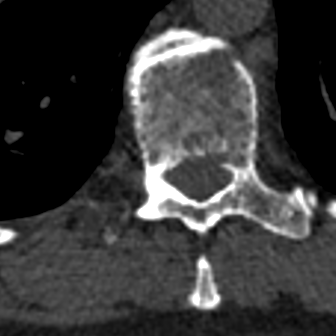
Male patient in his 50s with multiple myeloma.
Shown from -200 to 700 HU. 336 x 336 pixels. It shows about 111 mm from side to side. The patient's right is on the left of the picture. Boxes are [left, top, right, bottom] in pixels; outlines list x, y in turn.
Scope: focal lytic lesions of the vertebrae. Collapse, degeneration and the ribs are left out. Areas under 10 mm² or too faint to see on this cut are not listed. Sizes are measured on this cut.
Axial CT slice, enlarged on the vertebra, conventional image; non-contrast, dual-layer spectral CT.
The slice lies in the thoracic spine.
Levels in the slice: T10 and T11.
T11 lies at [108, 28, 310, 239].
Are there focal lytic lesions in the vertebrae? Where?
19 x 15 mm focal lytic lesion, in 2 parts (size of the first), [188, 49, 234, 104] and outline [158, 67, 165, 67, 166, 76, 180, 88, 181, 94, 186, 97, 185, 101, 177, 101, 172, 93, 164, 88, 164, 80, 155, 73].
7 x 4 mm focal lytic lesion, at [184, 132, 198, 148].